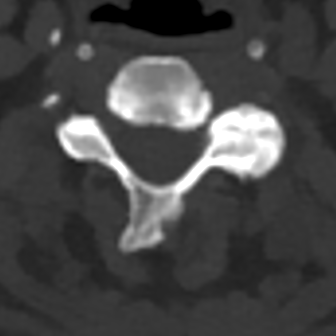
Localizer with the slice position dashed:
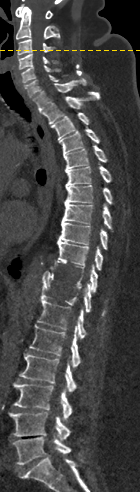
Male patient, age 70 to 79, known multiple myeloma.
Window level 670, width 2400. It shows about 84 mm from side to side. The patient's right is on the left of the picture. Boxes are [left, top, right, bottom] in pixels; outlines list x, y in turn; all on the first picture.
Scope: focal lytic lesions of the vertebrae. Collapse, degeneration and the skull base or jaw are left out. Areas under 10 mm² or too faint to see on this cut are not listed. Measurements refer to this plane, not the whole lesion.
Top picture: axial CT slice, enlarged on the vertebra, 40 keV virtual monoenergetic image; unenhanced low-dose dual-energy scan.
Levels in the slice: C3 and C4.
Recorded lesions:
No lytic lesion is recorded on this cut.